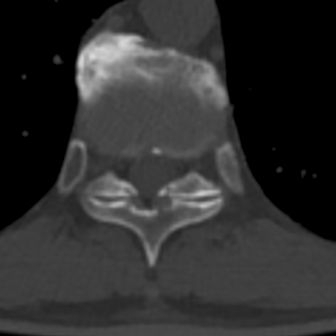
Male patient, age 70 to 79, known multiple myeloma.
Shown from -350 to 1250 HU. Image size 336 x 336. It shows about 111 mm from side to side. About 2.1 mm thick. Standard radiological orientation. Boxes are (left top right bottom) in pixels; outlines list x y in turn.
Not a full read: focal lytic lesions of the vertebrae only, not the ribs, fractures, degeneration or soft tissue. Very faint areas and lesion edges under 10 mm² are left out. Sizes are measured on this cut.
Transverse CT image centered on the spine, virtual monoenergetic reconstruction at 80 keV; low-dose, no contrast.
Thoracic spine.
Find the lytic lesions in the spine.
No lytic lesion is recorded on this cut.